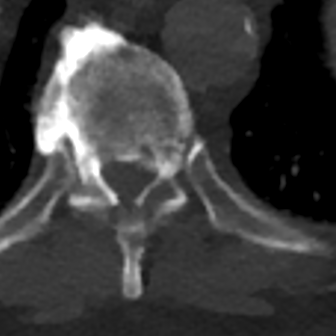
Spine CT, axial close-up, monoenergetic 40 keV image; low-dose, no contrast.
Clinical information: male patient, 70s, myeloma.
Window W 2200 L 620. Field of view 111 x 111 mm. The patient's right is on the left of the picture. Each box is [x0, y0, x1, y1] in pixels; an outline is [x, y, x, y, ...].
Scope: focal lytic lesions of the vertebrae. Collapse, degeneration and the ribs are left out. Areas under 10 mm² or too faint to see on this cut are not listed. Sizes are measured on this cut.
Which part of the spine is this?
The slice lies in the thoracic spine.
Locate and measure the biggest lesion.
Lytic lesion, 8 mm, at [150, 185, 173, 199].